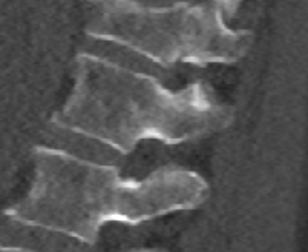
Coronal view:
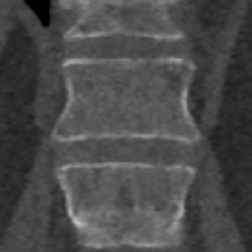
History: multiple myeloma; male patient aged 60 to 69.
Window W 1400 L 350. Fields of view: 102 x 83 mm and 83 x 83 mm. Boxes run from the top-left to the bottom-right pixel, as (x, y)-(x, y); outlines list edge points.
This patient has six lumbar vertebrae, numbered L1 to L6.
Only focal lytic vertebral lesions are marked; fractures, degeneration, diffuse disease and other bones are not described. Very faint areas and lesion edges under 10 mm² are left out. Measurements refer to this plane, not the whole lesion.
Sagittal and coronal CT close-ups of one vertebra, conventional reconstruction; low-dose, no contrast.
Region: thoracic and lumbar spine.
The pictures are centered on L1. Also in view: T12 and L2.
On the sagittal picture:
- Focal osteolytic lesion, 6 x 4 mm, at (86, 70)-(98, 88).
- Focal osteolytic lesion, 5 x 4 mm, at (72, 170)-(85, 183).
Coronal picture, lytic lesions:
- Focal osteolytic lesion, 8 x 5 mm, at (166, 72)-(181, 94).
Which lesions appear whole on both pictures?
Sagittal (86, 70)-(98, 88) matches coronal (166, 72)-(181, 94); AP 4 mm, transverse 5 mm, craniocaudal 7 mm.